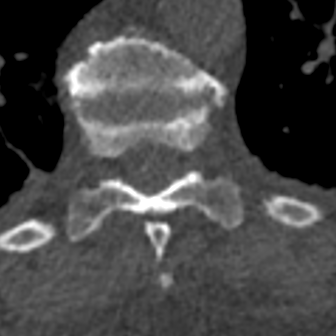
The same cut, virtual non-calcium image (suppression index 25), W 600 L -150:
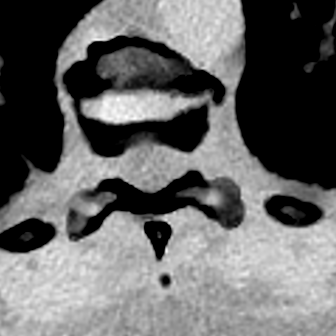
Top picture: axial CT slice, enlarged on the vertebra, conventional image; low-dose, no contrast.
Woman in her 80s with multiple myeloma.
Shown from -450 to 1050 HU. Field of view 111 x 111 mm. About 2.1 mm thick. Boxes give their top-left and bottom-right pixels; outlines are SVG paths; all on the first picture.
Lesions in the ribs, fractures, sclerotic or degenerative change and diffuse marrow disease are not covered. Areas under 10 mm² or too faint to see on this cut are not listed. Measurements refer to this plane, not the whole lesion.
Region: thoracic spine.
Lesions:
No focal lytic lesion is marked on this image.